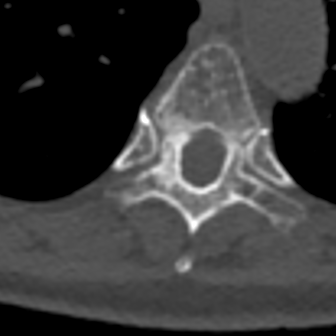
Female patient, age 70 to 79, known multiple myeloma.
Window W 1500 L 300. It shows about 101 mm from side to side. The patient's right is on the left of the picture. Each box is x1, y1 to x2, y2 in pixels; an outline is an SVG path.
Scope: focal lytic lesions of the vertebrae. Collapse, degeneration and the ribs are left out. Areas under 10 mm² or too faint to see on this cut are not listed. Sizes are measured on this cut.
Axial CT slice, enlarged on the vertebra, standard (polyenergetic) image; non-contrast, dual-layer spectral CT.
Region: thoracic spine.
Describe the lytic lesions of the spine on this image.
| Label | Size on this cut | Position |
|---|---|---|
| focal lytic lesion | 18 by 7 mm | seen as 2 separate areas, of which the first was measured, outline M215 47L224 49L227 58L236 68L239 101L232 104L227 96L236 92L237 88H228L221 84L224 72L216 69V60L206 56Z and outline M199 56L201 65L210 72V77L204 81L207 89L205 92H200L189 85L197 69L192 62Z |